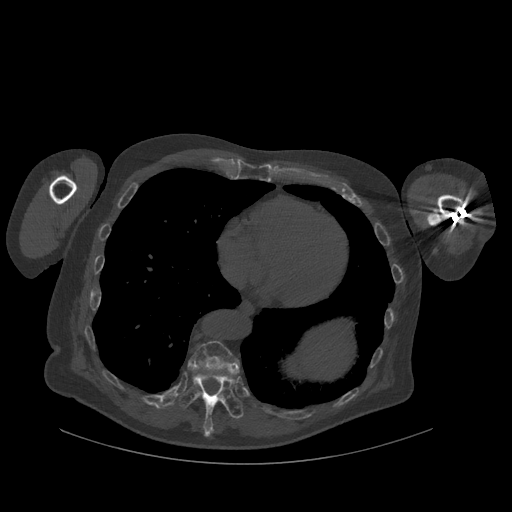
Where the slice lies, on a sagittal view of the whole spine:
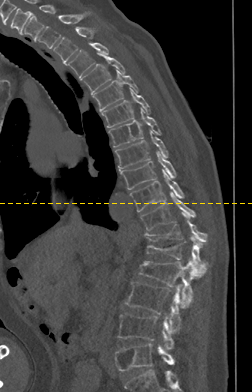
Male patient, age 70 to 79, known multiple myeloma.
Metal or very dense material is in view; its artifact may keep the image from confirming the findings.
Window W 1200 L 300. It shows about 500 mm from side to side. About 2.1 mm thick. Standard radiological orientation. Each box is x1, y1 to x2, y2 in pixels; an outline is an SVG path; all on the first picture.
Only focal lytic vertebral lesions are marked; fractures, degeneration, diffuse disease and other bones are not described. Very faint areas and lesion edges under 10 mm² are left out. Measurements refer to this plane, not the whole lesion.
Top picture: CT, axial slice, full field of view, 80 keV virtual monoenergetic image; non-contrast, dual-layer spectral CT.
The slice cuts parts of T10 and T11.
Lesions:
Focal osteolytic lesion, 1.4 x 0.8 cm, at x1=197 y1=347 x2=204 y2=359. Focal osteolytic lesion, 2.3 x 1.4 cm, seen as 2 separate areas, of which the first was measured, x1=206 y1=343 x2=227 y2=356 and x1=224 y1=356 x2=233 y2=362. Focal osteolytic lesion, 0.6 x 0.5 cm, seen as 2 separate areas, of which the first was measured, x1=224 y1=382 x2=228 y2=386 and x1=224 y1=390 x2=229 y2=393. Focal osteolytic lesion, 1.9 x 0.8 cm, at x1=227 y1=398 x2=240 y2=414.
In all, four focal osteolytic lesions on this image. Largest: 2.3 x 1.4 cm.